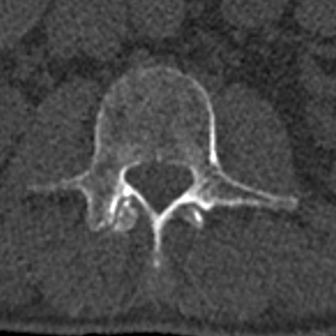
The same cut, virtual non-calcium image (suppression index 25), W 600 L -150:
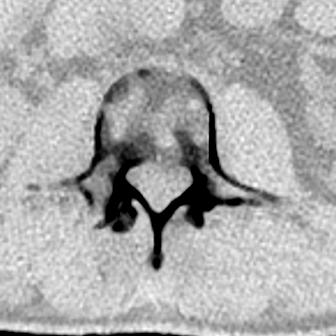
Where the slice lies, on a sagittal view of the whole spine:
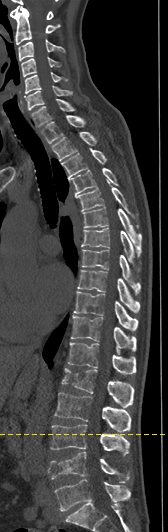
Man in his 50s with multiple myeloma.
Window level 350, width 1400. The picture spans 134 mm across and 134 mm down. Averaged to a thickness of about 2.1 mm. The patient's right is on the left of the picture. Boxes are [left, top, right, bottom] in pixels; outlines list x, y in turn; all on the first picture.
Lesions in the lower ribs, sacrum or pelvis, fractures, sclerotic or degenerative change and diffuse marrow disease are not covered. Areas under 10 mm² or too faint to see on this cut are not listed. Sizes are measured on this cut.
Top picture: spine CT, axial close-up, conventional image; low-dose technique without contrast.
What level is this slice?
The slice cuts parts of L2 and L3.
Vertebra: [35, 65, 296, 266].
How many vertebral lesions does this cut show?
Four focal osteolytic lesions.
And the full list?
- Focal osteolytic lesion, 15 x 8 mm, at [106, 104, 128, 141]; about 50 HU inside.
- Focal osteolytic lesion, 10 x 7 mm, at [156, 125, 176, 147]; about 40 HU inside.
- Focal osteolytic lesion, 21 x 8 mm, at [189, 95, 208, 147]; about 50 HU inside.
- Focal osteolytic lesion, 13 x 3 mm, at [219, 183, 250, 196].